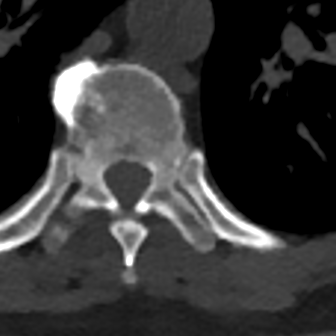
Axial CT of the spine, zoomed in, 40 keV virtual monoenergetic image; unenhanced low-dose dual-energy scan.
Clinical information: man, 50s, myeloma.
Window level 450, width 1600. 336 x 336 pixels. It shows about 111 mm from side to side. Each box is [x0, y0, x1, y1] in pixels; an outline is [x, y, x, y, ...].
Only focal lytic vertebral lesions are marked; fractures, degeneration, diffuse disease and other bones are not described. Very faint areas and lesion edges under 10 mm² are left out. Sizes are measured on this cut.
The slice lies in the thoracic spine.
The vertebra's cross-section is at [47, 61, 214, 250].
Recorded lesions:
| Finding | Size | Location |
|---|---|---|
| focal lytic lesion | 12 x 7 mm | [76, 106, 103, 137] |
| focal lytic lesion | 6 x 4 mm | [118, 144, 134, 155] |